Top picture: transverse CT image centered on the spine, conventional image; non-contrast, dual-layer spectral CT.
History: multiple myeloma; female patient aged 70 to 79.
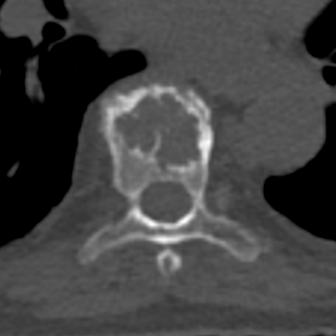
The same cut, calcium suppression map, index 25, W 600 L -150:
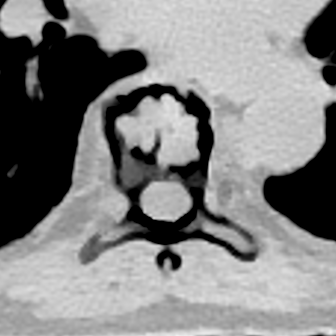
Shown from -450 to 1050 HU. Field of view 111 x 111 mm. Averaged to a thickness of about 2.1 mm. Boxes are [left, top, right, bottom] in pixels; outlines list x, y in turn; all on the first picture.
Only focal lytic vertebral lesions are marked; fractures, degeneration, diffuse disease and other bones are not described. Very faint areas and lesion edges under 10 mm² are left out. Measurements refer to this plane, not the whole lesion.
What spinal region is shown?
Thoracic spine.
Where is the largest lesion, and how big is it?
3.0 x 2.2 cm focal lytic lesion, outline [164, 94, 180, 103, 185, 121, 188, 117, 197, 120, 193, 124, 198, 133, 195, 139, 198, 153, 186, 157, 182, 163, 168, 163, 163, 169, 158, 162, 161, 134, 157, 129, 153, 145, 144, 151, 138, 143, 129, 148, 125, 135, 113, 122, 126, 115, 135, 116, 137, 103, 144, 99, 155, 99, 161, 104].